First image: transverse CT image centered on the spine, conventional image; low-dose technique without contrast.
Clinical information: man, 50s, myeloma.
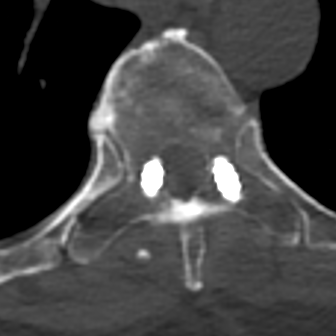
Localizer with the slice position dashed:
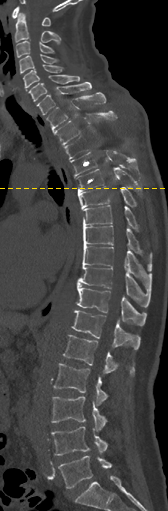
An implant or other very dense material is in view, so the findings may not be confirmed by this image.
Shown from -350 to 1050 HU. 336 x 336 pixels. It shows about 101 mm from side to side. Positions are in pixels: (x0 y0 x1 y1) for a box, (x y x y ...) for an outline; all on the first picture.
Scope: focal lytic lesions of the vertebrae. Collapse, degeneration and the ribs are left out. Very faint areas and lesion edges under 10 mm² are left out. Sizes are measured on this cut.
The slice cuts parts of T5 and T6.
Lesions:
No lytic lesion was outlined on this cut.